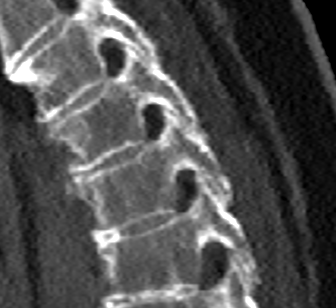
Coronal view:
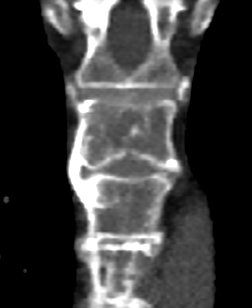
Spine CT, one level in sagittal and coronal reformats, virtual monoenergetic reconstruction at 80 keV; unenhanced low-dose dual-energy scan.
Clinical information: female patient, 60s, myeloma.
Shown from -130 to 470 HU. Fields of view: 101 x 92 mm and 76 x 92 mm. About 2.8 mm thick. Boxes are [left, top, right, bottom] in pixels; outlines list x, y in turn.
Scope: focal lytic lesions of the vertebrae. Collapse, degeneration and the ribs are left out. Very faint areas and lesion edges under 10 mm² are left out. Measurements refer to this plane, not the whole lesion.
Thoracic spine.
The pictures are centered on T4. Also in view: T2, T3, T5, T6 and T7.
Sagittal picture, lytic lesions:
- 19 x 13 mm focal lytic lesion, outline [103, 99, 126, 112, 128, 120, 119, 137, 120, 144, 110, 144, 96, 157, 88, 158, 88, 152, 79, 140, 81, 137, 88, 139, 91, 136, 85, 115].
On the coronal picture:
- 16 x 11 mm focal lytic lesion, in 2 parts (size of the first), outline [156, 108, 161, 108, 166, 117, 166, 126, 162, 134, 165, 157, 162, 159, 129, 146, 131, 139, 148, 133, 151, 113] and outline [124, 112, 135, 114, 137, 118, 128, 129, 128, 133, 122, 137, 121, 146, 114, 147, 107, 136, 107, 125, 112, 119, 120, 118].